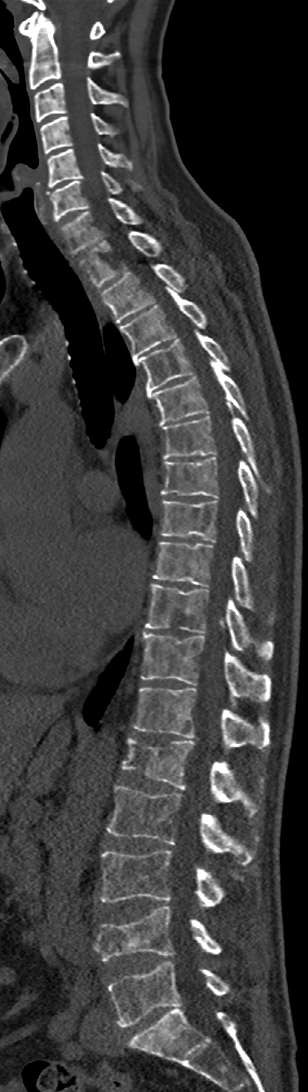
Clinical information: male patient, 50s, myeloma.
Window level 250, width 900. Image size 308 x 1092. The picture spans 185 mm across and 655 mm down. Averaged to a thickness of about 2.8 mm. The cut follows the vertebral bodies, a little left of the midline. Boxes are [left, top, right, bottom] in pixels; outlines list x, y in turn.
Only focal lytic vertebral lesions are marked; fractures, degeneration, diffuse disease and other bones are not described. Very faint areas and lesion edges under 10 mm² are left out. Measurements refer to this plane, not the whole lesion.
Sagittal reconstruction of a spine CT, standard (polyenergetic) image; unenhanced low-dose dual-energy scan.
Levels shown: C1 to L5.
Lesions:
[{"label": "focal osteolytic lesion", "size": "15 x 9 mm", "location": "[99, 252, 121, 268]"},
{"label": "focal osteolytic lesion", "size": "6 x 3 mm", "location": "[145, 249, 153, 253]"},
{"label": "focal osteolytic lesion", "size": "8 x 3 mm", "location": "[134, 325, 139, 338]"},
{"label": "focal osteolytic lesion", "size": "18 x 11 mm", "location": "in 2 parts (size of the first), [148, 357, 167, 385] and [166, 351, 179, 374]"},
{"label": "focal osteolytic lesion", "size": "6 x 4 mm", "location": "[164, 403, 171, 411]"},
{"label": "focal osteolytic lesion", "size": "19 x 12 mm", "location": "[168, 428, 191, 450]"},
{"label": "focal osteolytic lesion", "size": "14 x 5 mm", "location": "[169, 466, 176, 488]"},
{"label": "focal osteolytic lesion", "size": "7 x 4 mm", "location": "[183, 469, 190, 479]"},
{"label": "focal osteolytic lesion", "size": "11 x 5 mm", "location": "in 2 parts (size of the first), [203, 506, 210, 523] and [193, 508, 199, 516]"},
{"label": "focal osteolytic lesion", "size": "27 x 16 mm", "location": "outline [204, 600, 205, 619, 204, 618, 202, 623, 199, 625, 199, 629, 191, 629, 188, 626, 179, 626, 177, 628, 170, 627, 171, 625, 169, 620, 171, 617, 171, 612, 174, 612, 176, 608, 180, 609, 180, 611, 186, 616, 196, 615, 202, 610]"},
{"label": "focal osteolytic lesion", "size": "8 x 6 mm", "location": "[175, 644, 185, 655]"},
{"label": "focal osteolytic lesion", "size": "4 x 4 mm", "location": "[191, 642, 197, 648]"},
{"label": "focal osteolytic lesion", "size": "6 x 2 mm", "location": "[228, 669, 235, 674]"},
{"label": "focal osteolytic lesion", "size": "10 x 5 mm", "location": "[168, 707, 175, 722]"},
{"label": "focal osteolytic lesion", "size": "14 x 10 mm", "location": "in 2 parts (size of the first), [130, 749, 148, 768] and [159, 750, 173, 757]"},
{"label": "focal osteolytic lesion", "size": "17 x 11 mm", "location": "[155, 812, 175, 837]"},
{"label": "focal osteolytic lesion", "size": "22 x 9 mm", "location": "outline [145, 858, 152, 858, 154, 860, 153, 862, 157, 866, 155, 875, 157, 877, 159, 876, 162, 879, 164, 885, 164, 888, 162, 890, 155, 890, 156, 888, 151, 883, 149, 875, 145, 874, 146, 869, 150, 864]"},
{"label": "focal osteolytic lesion", "size": "17 x 14 mm", "location": "[100, 928, 125, 951]"},
{"label": "focal osteolytic lesion", "size": "11 x 8 mm", "location": "[151, 931, 165, 949]"},
{"label": "focal osteolytic lesion", "size": "9 x 7 mm", "location": "[130, 1003, 141, 1017]"},
{"label": "focal osteolytic lesion", "size": "9 x 6 mm", "location": "[148, 989, 159, 1000]"}]